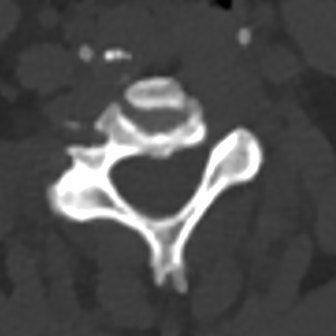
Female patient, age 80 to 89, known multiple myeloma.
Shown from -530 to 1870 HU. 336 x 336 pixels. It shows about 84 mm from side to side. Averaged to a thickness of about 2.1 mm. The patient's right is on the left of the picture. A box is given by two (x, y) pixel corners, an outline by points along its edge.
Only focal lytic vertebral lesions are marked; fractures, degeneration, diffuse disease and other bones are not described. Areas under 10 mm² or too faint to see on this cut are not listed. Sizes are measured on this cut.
Axial CT slice, enlarged on the vertebra, monoenergetic 40 keV image; low-dose, no contrast.
Cervical spine.
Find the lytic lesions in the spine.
No lytic lesion was outlined on this cut.